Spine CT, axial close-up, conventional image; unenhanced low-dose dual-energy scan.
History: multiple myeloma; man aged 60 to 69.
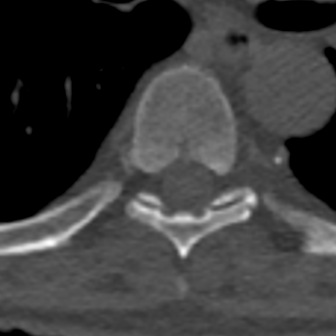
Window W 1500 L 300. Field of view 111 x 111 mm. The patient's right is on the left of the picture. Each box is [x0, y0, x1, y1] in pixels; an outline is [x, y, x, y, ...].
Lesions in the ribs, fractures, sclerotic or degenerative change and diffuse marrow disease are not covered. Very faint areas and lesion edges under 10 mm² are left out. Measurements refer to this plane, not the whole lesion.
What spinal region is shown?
Region: thoracic spine.
The slice cuts parts of T6 and T7.
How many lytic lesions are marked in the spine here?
One focal lytic lesion.
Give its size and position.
13 by 9 mm focal lytic lesion, outline [207, 97, 212, 101, 221, 99, 226, 124, 220, 133, 215, 133, 211, 129, 210, 121, 203, 124, 201, 117, 196, 114, 196, 109, 204, 103].